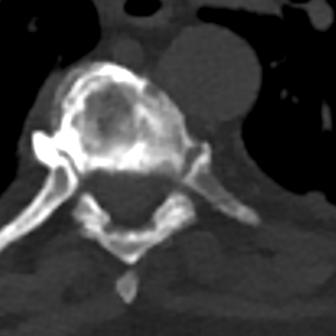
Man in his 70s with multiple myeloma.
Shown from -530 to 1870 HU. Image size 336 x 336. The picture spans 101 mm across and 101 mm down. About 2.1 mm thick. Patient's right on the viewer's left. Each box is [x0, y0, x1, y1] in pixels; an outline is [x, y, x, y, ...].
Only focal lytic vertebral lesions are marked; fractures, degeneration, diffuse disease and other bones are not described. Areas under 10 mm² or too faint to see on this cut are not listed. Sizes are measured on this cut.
Spine CT, axial close-up, monoenergetic 40 keV image; unenhanced low-dose dual-energy scan.
Thoracic spine.
The vertebra's cross-section is at [56, 62, 194, 263].
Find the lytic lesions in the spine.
Focal osteolytic lesion, 4 x 3 mm, at [146, 85, 158, 94].
Total: one focal osteolytic lesion.